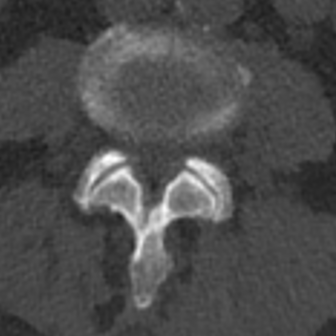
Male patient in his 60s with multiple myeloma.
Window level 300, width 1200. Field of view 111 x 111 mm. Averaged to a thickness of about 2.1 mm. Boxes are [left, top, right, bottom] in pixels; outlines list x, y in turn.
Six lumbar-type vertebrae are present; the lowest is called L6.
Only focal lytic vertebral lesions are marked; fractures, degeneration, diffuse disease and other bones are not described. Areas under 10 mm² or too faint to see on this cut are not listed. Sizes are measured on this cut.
Spine CT, axial close-up, virtual monoenergetic reconstruction at 80 keV; low-dose technique without contrast.
Lumbar spine.
Levels in the slice: L4 and L5.
Vertebra: [79, 27, 248, 308].
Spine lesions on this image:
No lytic lesion was outlined on this cut.